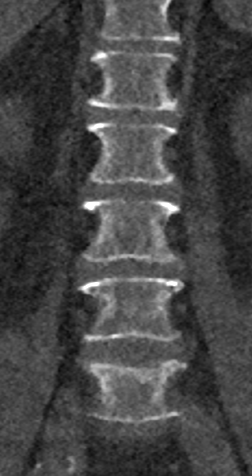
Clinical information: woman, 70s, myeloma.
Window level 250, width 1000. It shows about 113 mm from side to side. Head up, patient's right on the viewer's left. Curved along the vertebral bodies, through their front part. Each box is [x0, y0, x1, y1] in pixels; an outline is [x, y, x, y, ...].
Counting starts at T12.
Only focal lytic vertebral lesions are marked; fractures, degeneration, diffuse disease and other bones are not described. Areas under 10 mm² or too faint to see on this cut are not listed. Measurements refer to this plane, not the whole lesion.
Coronal CT reformat of the spine, conventional reconstruction; low-dose, no contrast.
Levels shown: T12 to L5.
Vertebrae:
T12: [101, 0, 179, 40]
L1: [90, 51, 176, 109]
L2: [88, 122, 174, 183]
L3: [82, 200, 179, 262]
L4: [80, 277, 183, 340]
L5: [88, 361, 185, 421]
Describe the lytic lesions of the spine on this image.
11 by 7 mm focal lytic lesion, at [115, 234, 137, 249].